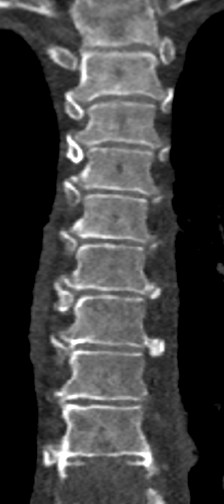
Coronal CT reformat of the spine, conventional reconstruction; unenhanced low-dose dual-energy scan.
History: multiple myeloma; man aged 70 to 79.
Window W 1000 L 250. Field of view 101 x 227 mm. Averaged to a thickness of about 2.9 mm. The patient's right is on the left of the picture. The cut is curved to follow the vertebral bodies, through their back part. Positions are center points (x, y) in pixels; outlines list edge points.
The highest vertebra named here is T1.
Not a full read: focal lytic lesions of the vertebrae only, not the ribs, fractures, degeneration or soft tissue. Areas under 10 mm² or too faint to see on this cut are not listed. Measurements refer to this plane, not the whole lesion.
The image shows T1 to T10.
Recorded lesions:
- Focal lytic lesion, partly visible, outline (110, 463) (144, 468) (146, 503) (62, 503) (62, 482) (67, 478) (68, 467).